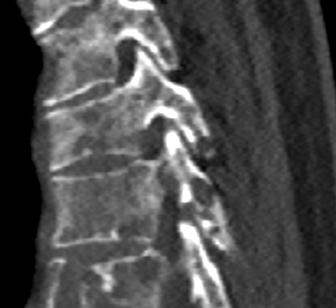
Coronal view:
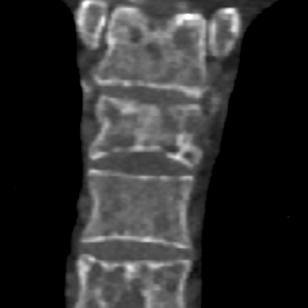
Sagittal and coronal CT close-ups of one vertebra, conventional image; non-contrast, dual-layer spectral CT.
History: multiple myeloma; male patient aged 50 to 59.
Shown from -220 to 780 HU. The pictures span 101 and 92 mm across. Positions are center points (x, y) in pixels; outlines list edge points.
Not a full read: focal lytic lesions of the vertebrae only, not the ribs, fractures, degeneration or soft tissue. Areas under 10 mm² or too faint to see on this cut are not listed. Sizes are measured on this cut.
The pictures show the thoracic spine.
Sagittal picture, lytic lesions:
11 mm focal osteolytic lesion, at center (90, 145); about 80 HU inside. 6 mm focal osteolytic lesion, at center (90, 115). Focal osteolytic lesion, 13 mm, outline (91, 204) (99, 204) (104, 208) (99, 214) (100, 218) (91, 222) (91, 236) (84, 237) (80, 233) (73, 237) (70, 235) (72, 232) (85, 224) (81, 212); about 110 HU inside. Focal osteolytic lesion, 10 mm, at center (133, 229); about 60 HU inside. Focal osteolytic lesion, 7 mm, at center (203, 191). Focal osteolytic lesion, partly visible, at center (91, 284); about 80 HU inside. 8 mm focal osteolytic lesion, at center (145, 269); about 40 HU inside.
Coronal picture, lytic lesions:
Focal osteolytic lesion, 7 mm, at center (182, 41). 5 mm focal osteolytic lesion, at center (193, 75). Focal osteolytic lesion, 10 mm, at center (117, 142). Focal osteolytic lesion, 5 mm, at center (112, 113). 6 mm focal osteolytic lesion, at center (171, 123). Focal osteolytic lesion, 5 mm, at center (189, 124). 7 mm focal osteolytic lesion, at center (111, 209). 5 mm focal osteolytic lesion, at center (161, 223). Partly visible focal osteolytic lesion, at center (116, 285); about 80 HU inside. 10 mm focal osteolytic lesion, at center (168, 276); about 100 HU inside.
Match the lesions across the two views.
The lesion at center (90, 145) (sagittal) is the one at center (117, 142) (coronal): 10 mm front to back, 9 mm side to side, 6 mm tall.
The lesion at center (90, 115) (sagittal) is the one at center (112, 113) (coronal): 5 mm front to back, 4 mm side to side, 5 mm tall.
The lesion at center (87, 220) (sagittal) is the one at center (111, 209) (coronal): 10 mm front to back, 6 mm side to side, 10 mm tall.